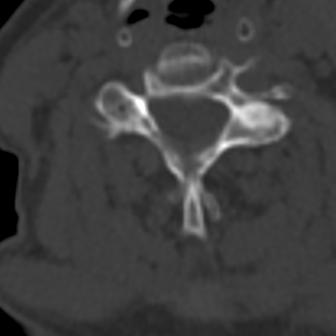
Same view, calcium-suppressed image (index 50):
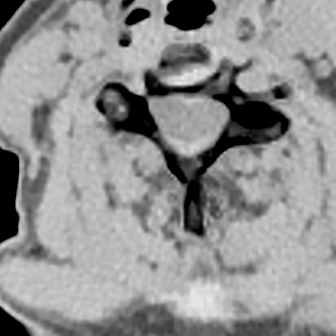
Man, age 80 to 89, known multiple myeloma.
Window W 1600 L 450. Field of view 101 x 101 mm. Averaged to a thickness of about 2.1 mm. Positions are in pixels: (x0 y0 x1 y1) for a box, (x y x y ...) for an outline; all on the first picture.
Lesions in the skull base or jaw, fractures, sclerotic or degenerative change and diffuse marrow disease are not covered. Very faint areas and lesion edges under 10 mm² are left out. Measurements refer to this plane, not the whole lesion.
First image: axial CT of the spine, zoomed in, conventional reconstruction; low-dose, no contrast.
Region: cervical spine.
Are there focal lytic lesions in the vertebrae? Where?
No lytic lesion is recorded on this cut.